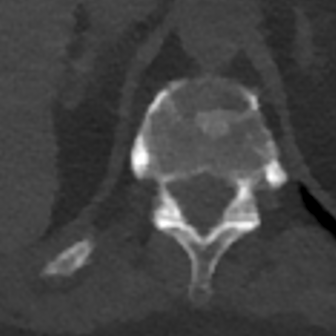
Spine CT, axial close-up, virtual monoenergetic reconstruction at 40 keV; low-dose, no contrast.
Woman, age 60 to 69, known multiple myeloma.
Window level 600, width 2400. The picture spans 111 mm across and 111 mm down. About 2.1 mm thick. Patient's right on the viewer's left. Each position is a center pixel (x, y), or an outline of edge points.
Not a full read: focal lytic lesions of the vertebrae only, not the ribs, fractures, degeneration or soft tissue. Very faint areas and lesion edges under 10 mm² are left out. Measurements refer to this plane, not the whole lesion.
Region: thoracic spine.
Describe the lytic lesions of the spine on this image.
No focal lytic lesion is marked on this image.